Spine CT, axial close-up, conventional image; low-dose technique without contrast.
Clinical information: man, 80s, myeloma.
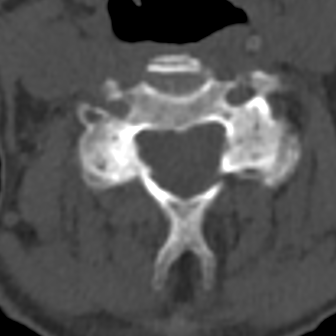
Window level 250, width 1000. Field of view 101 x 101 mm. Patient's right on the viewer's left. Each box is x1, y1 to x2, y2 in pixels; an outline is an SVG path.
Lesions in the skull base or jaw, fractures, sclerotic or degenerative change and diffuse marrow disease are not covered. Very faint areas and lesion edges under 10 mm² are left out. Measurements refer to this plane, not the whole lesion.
The slice lies in the cervical spine.
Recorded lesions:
No focal lytic lesion is marked on this image.